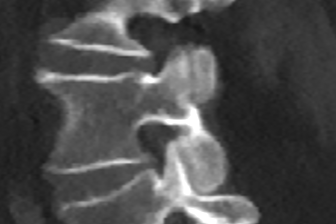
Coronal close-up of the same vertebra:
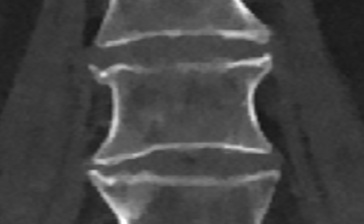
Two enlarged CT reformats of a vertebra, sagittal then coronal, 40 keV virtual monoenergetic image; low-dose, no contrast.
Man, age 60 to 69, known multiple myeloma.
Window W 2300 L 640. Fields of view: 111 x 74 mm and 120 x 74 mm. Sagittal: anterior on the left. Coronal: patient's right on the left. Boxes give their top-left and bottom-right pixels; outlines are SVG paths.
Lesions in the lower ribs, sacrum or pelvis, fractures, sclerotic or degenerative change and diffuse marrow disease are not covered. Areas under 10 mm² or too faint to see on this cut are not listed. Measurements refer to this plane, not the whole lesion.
Lumbar spine.
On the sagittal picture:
No lytic lesion was outlined on this cut.
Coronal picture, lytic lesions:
No lytic lesion is recorded on this cut.